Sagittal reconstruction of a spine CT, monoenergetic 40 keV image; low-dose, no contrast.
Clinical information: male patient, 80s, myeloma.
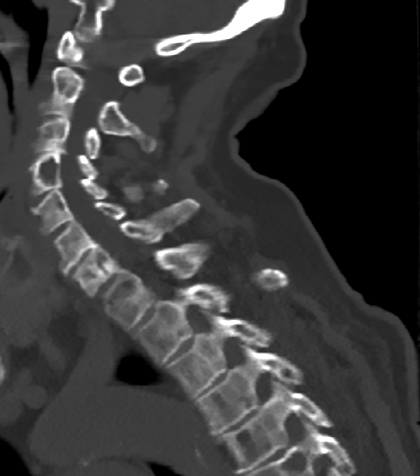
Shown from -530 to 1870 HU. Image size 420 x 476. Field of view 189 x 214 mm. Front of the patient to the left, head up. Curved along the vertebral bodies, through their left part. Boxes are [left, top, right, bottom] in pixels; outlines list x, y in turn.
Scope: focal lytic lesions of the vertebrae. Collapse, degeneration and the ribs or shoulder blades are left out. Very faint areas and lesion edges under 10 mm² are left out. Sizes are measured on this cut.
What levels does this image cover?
Levels shown: C1 to T6.
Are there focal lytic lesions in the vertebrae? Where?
Focal lytic lesion, 11 x 8 mm, at [39, 159, 57, 183].
Focal lytic lesion, 6 x 4 mm, at [97, 254, 105, 267].
Focal lytic lesion, 5 x 4 mm, at [121, 280, 131, 288].
Focal lytic lesion, 8 x 4 mm, at [212, 394, 224, 407].
Focal lytic lesion, 7 x 4 mm, at [239, 395, 250, 407].
Focal lytic lesion, 10 x 6 mm, at [236, 430, 253, 449].
Focal lytic lesion, 12 x 9 mm, at [282, 453, 305, 474].